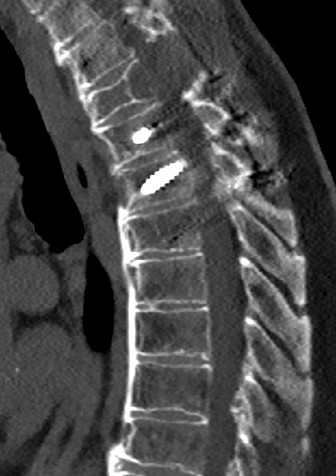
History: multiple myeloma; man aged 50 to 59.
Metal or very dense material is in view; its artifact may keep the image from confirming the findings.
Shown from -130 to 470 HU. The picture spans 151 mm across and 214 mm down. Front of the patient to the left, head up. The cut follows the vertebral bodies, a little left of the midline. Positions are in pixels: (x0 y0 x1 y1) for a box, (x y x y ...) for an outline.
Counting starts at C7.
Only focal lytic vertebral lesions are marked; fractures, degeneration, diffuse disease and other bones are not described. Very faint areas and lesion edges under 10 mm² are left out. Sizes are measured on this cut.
Sagittal reconstruction of a spine CT, virtual monoenergetic reconstruction at 120 keV; low-dose technique without contrast.
Vertebrae in view: C7 to T11.
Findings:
Lytic lesion, 17 x 10 mm, seen as 2 separate areas, of which the first was measured, outline (122 84 124 93 131 98 125 102 118 103 108 113 101 114 99 111 102 106 98 101 99 94 102 91 111 90) and (129 71 149 98). Lytic lesion, 8 x 6 mm, at (146 284 160 299). Lytic lesion, 18 x 14 mm, at (142 314 173 348). Lytic lesion, 6 x 3 mm, at (199 384 206 397). Lytic lesion, 7 x 4 mm, at (189 437 199 450).
Total: five lytic lesions.